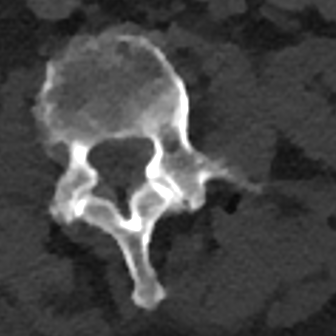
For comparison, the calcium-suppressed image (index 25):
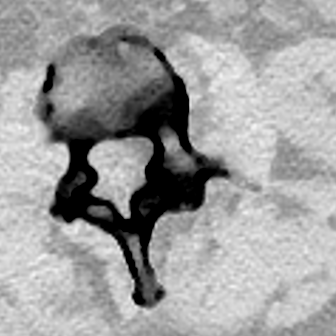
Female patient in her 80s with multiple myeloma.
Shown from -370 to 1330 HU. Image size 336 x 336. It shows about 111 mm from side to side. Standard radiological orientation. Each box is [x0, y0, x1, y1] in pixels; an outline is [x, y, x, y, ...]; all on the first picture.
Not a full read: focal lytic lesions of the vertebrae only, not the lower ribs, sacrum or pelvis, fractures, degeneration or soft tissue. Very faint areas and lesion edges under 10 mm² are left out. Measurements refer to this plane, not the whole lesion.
Top picture: axial CT of the spine, zoomed in, virtual monoenergetic reconstruction at 40 keV; low-dose, no contrast.
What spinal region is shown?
The slice lies in the lumbar spine.
The slice cuts parts of L2 and L3.
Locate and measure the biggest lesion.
Focal lytic lesion, 7 x 4 mm, at [118, 41, 131, 59].